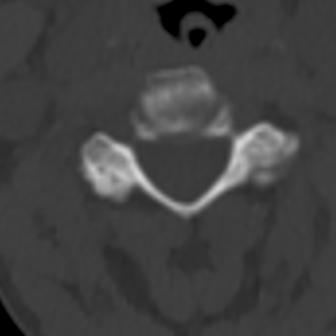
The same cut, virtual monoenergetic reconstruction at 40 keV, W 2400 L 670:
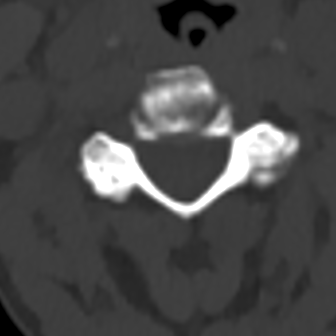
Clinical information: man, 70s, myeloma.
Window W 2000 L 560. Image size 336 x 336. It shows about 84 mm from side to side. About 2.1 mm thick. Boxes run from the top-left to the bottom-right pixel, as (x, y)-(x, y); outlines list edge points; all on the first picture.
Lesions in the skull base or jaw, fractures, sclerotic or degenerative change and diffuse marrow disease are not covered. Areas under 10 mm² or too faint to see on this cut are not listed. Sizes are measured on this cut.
First image: axial CT of the spine, zoomed in, 80 keV virtual monoenergetic image; low-dose technique without contrast.
Cervical spine.
The slice cuts parts of C3 and C4.
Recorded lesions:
No focal lytic lesion is marked on this image.